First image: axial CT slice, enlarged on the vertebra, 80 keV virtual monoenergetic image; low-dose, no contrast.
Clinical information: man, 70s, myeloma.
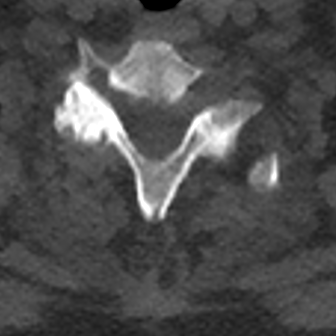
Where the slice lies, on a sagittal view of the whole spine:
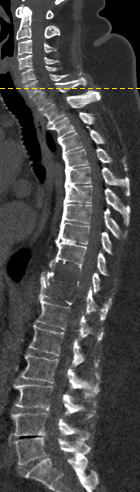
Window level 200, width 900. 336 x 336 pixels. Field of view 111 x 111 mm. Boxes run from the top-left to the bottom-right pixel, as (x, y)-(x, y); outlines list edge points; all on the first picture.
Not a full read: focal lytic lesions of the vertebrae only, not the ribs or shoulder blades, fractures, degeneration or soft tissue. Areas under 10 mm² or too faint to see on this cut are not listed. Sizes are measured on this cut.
Levels in the slice: C6, C7 and T1.
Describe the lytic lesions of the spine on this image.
No lytic lesion was outlined on this cut.